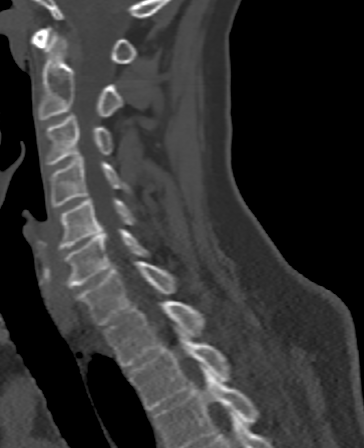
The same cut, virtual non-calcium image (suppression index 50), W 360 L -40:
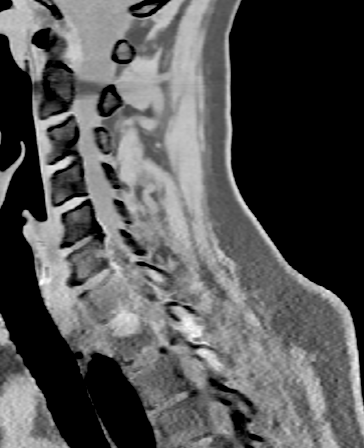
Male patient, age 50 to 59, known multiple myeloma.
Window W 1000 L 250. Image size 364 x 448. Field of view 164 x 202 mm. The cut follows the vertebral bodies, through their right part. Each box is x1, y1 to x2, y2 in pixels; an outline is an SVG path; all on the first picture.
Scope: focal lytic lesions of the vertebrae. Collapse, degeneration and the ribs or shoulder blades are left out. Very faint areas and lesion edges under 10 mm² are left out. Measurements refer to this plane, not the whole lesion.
First image: sagittal reconstruction of a spine CT, 120 keV virtual monoenergetic image; unenhanced low-dose dual-energy scan.
Vertebrae in view: C1 to T4.
Findings:
| Label | Size on this cut | Position |
|---|---|---|
| osteolytic lesion | 8 x 6 mm | x1=54 y1=83 x2=68 y2=98 |
| osteolytic lesion | 13 x 10 mm | x1=114 y1=314 x2=139 y2=335 |